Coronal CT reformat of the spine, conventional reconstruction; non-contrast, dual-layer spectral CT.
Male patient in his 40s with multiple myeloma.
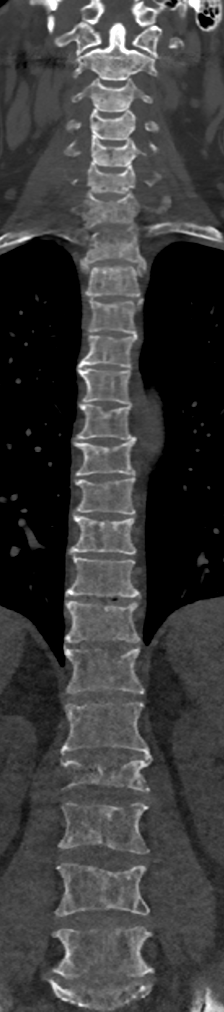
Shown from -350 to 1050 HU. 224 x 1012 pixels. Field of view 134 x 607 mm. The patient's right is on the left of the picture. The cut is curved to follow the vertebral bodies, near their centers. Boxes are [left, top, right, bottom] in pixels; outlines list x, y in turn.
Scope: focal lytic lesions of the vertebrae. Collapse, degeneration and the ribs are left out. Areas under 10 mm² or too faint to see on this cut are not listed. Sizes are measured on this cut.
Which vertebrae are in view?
The image shows C1 to L5.
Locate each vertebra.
C1: [54, 22, 183, 57]; C2: [74, 23, 157, 79]; C3: [72, 78, 152, 112]; C4: [67, 109, 157, 139]; C5: [65, 138, 157, 167]; C6: [72, 163, 160, 193]; C7: [73, 192, 170, 227]; T1: [85, 226, 141, 262]; T2: [86, 266, 139, 297]; T3: [88, 300, 135, 333]; T4: [80, 336, 134, 366]; T5: [80, 369, 130, 402]; T6: [77, 405, 131, 439]; T7: [75, 439, 134, 474]; T8: [75, 479, 134, 513]; T9: [71, 516, 136, 553]; T10: [66, 558, 139, 597]; T11: [65, 602, 139, 642]; T12: [64, 648, 144, 692]; L1: [61, 703, 149, 757]; L2: [62, 759, 151, 790]; L3: [58, 804, 149, 853]; L4: [55, 864, 149, 916]; L5: [53, 927, 153, 978]
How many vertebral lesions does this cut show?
15 focal osteolytic lesions.
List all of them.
- Focal osteolytic lesion, 5 mm, at [84, 205, 89, 212].
- Focal osteolytic lesion, 6 mm, at [115, 344, 123, 351].
- Focal osteolytic lesion, 10 mm, at [114, 377, 123, 392].
- Focal osteolytic lesion, 8 mm, at [109, 414, 115, 427].
- Focal osteolytic lesion, 11 mm, at [110, 452, 123, 467].
- Focal osteolytic lesion, 14 mm, at [93, 525, 102, 547].
- Focal osteolytic lesion, 17 mm, at [77, 607, 104, 617].
- Focal osteolytic lesion, 6 mm, at [80, 627, 85, 636].
- Focal osteolytic lesion, 6 mm, at [121, 734, 130, 741].
- Focal osteolytic lesion, 16 mm, at [70, 764, 95, 778].
- Focal osteolytic lesion, 22 mm, at [109, 808, 133, 843].
- Focal osteolytic lesion, 6 mm, at [106, 891, 113, 899].
- Focal osteolytic lesion, 6 mm, at [137, 902, 144, 910].
- Focal osteolytic lesion, 6 mm, at [82, 936, 90, 946].
- Focal osteolytic lesion, 11 mm, at [117, 933, 128, 949].